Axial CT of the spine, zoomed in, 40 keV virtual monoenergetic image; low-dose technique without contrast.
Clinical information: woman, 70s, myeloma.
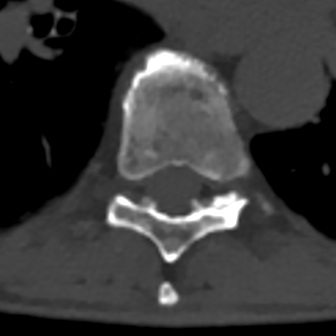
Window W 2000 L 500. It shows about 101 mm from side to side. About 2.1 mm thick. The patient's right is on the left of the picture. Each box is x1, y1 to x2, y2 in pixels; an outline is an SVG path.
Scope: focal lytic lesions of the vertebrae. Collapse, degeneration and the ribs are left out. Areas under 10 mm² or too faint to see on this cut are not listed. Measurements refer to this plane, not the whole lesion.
Region: thoracic spine.
The slice passes through T8.
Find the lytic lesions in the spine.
- Focal lytic lesion, 5 mm, at x1=189 y1=89 x2=203 y2=99.